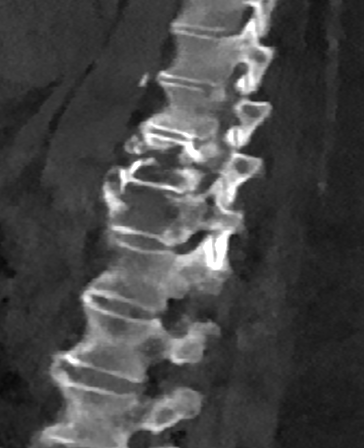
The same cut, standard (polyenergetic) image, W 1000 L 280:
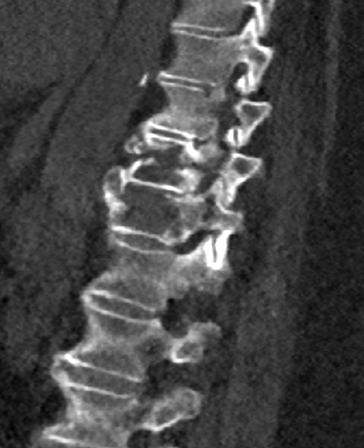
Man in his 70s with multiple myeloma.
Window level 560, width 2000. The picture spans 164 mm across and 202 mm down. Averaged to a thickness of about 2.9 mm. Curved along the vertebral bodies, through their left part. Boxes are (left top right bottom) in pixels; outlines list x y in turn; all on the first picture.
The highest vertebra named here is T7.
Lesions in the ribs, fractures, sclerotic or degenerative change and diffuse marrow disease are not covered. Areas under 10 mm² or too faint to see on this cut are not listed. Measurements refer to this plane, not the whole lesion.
First image: sagittal reconstruction of a spine CT, 40 keV virtual monoenergetic image; non-contrast, dual-layer spectral CT.
The image shows T7 to L2.
Levels:
T7: (174 0 275 35)
T8: (161 18 271 91)
T9: (142 76 271 146)
T10: (121 128 261 204)
T11: (103 167 243 268)
T12: (85 237 230 311)
L1: (56 294 219 381)
L2: (43 372 200 447)
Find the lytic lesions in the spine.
24 x 17 mm focal lytic lesion, in 2 parts (size of the first), (136 146 180 184) and outline (127 185 148 187 162 192 167 199 165 203 170 206 171 212 173 209 176 210 176 215 173 217 167 216 158 208 151 209 141 207 137 201 132 199 133 195 126 188).
In all, one focal lytic lesion on this image.